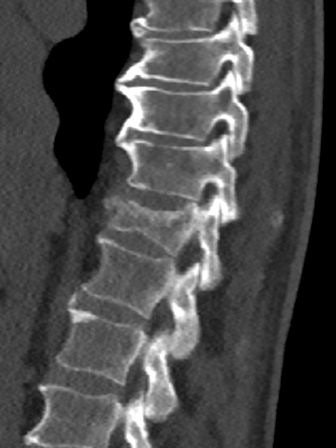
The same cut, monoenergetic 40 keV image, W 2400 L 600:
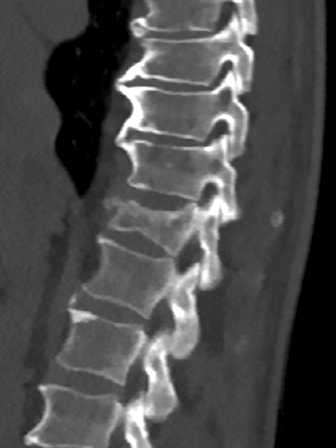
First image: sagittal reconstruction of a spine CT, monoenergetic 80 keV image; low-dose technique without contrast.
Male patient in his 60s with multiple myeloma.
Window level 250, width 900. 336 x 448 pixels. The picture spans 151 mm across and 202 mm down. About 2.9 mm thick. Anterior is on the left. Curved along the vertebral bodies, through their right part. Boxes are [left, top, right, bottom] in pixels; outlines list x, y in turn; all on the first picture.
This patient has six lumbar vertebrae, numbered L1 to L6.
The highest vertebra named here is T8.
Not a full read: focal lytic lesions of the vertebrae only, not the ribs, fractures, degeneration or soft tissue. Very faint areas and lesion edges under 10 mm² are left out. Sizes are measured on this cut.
Vertebrae in view: T8 to L3.
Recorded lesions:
- 8 x 4 mm lytic lesion, at [147, 147, 158, 160].